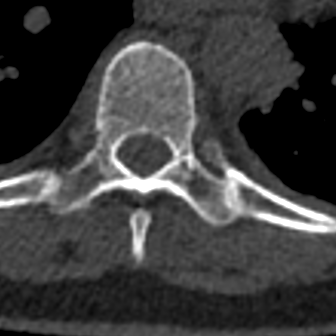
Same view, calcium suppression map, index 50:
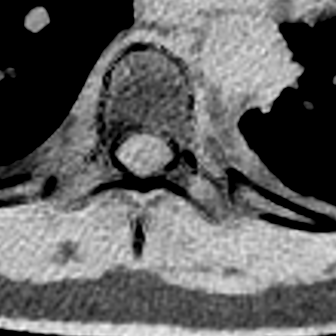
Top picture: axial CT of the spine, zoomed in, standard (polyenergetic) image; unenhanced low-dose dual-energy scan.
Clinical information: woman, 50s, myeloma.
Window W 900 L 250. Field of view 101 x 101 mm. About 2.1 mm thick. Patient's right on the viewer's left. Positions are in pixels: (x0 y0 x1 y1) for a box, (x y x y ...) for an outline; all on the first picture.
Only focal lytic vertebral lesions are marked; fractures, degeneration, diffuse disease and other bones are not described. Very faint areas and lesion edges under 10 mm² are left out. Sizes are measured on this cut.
Region: thoracic spine.
Findings:
No lytic lesion was outlined on this cut.